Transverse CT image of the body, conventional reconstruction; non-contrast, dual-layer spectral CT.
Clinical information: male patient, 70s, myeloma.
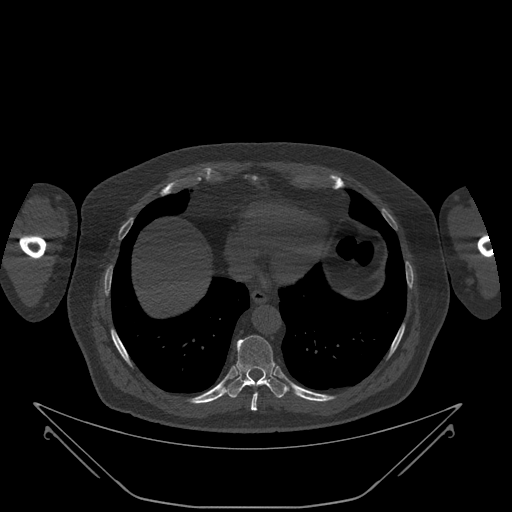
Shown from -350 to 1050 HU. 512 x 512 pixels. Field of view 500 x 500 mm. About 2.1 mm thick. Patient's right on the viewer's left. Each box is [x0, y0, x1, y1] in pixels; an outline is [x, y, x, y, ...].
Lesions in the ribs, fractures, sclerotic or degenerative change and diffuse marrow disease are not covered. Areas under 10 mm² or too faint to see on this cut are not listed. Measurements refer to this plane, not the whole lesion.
Thoracic spine.
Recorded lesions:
No focal lytic lesion is marked on this image.